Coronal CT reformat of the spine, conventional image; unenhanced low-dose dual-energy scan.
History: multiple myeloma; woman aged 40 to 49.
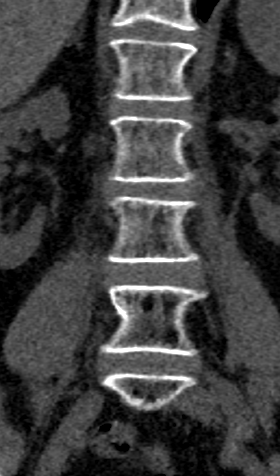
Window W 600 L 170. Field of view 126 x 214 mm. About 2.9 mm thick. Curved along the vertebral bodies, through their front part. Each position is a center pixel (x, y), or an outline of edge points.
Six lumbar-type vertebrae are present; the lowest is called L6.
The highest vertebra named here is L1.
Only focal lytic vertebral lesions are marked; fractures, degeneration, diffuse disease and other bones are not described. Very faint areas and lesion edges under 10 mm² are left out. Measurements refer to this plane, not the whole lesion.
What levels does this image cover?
Levels shown: L1 to L6.
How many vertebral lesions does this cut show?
Six osteolytic lesions.
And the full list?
- Osteolytic lesion, 6 x 5 mm, at center (155, 84).
- Osteolytic lesion, 13 x 6 mm, at center (157, 225).
- Osteolytic lesion, 8 x 5 mm, at center (148, 303).
- Osteolytic lesion, 11 x 6 mm, at center (169, 310).
- Osteolytic lesion, 8 x 6 mm, at center (170, 335).
- Osteolytic lesion, 11 x 6 mm, at center (143, 392).